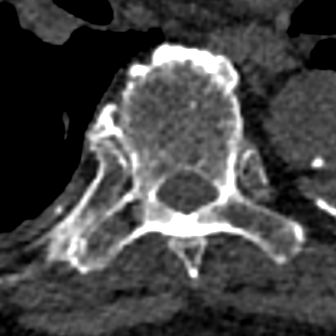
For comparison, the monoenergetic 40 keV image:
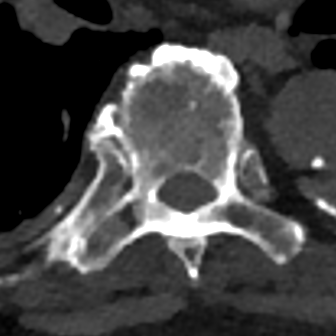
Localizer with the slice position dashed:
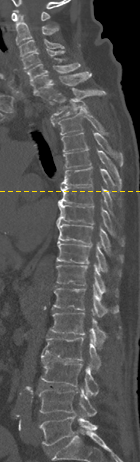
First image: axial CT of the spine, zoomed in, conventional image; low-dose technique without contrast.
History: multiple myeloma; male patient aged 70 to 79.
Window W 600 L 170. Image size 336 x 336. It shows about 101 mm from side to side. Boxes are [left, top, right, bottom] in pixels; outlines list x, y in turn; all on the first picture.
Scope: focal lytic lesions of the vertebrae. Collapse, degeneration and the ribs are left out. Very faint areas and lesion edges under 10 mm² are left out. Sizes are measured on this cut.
Levels in the slice: T6 and T7.
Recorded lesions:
No lytic lesion was outlined on this cut.